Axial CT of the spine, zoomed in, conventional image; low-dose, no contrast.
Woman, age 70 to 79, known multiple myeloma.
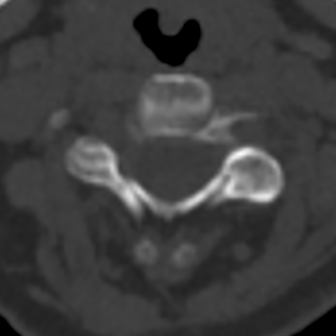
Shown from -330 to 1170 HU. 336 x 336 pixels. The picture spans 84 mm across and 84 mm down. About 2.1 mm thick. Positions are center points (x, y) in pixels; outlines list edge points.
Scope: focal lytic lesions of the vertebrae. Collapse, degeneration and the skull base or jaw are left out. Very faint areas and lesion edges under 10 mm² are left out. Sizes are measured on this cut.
Levels in the slice: C2 and C3.
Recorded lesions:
No focal lytic lesion is marked on this image.